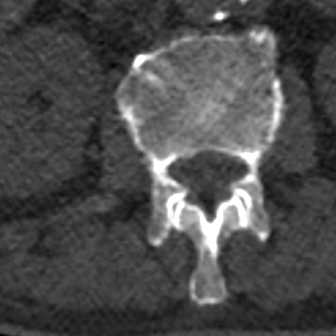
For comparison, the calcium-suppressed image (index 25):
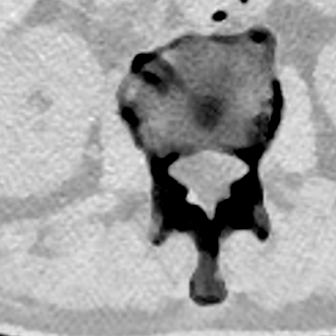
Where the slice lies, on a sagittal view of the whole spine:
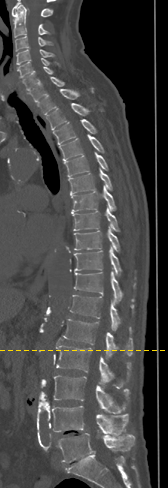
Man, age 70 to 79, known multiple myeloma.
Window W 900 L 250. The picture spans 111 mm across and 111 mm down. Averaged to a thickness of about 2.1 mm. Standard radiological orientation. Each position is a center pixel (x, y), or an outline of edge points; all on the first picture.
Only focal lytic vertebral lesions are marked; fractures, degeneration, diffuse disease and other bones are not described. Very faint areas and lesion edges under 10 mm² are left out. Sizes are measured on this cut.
First image: transverse CT image centered on the spine, standard (polyenergetic) image; unenhanced low-dose dual-energy scan.
Levels in the slice: L1 and L2.
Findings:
No focal lytic lesion is marked on this image.